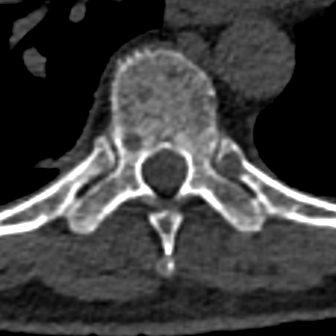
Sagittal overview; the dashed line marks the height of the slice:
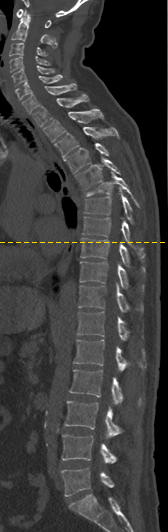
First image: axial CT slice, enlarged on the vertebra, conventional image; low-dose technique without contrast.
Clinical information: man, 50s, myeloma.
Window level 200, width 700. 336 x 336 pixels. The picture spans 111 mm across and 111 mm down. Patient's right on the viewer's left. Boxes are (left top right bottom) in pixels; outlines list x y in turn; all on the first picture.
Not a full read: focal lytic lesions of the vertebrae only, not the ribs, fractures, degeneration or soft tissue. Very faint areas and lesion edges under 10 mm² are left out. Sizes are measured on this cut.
Levels in the slice: T8 and T9.
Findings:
0.6 x 0.5 cm focal lytic lesion, at (124 133 141 150). Focal lytic lesion, 0.5 x 0.4 cm, at (137 87 149 100). 0.6 x 0.5 cm focal lytic lesion, at (165 65 182 79). Focal lytic lesion, 1.3 x 0.4 cm, at (192 90 206 129).
Total: four focal lytic lesions. The largest measures 1.3 x 0.4 cm.